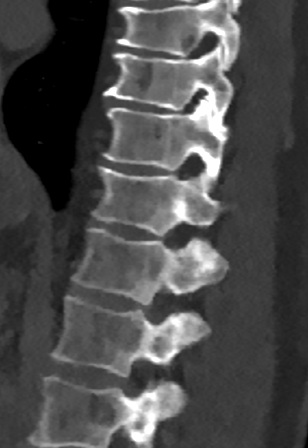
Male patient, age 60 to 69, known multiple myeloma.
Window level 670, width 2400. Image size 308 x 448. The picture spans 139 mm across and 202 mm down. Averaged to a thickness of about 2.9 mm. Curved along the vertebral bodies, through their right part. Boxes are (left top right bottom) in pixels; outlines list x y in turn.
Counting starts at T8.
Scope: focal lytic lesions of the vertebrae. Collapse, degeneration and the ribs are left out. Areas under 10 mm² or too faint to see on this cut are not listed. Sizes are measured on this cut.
Spine CT, sagittal reformat, virtual monoenergetic reconstruction at 40 keV; unenhanced low-dose dual-energy scan.
The image shows T8 to L2.
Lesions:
| Finding | Size | Location |
|---|---|---|
| focal osteolytic lesion | 6 by 4 mm | (156 19 165 30) |
| focal osteolytic lesion | 7 by 4 mm | (181 35 193 46) |
| focal osteolytic lesion | 13 by 6 mm | (138 63 152 90) |
| focal osteolytic lesion | 5 by 3 mm | (92 253 101 260) |